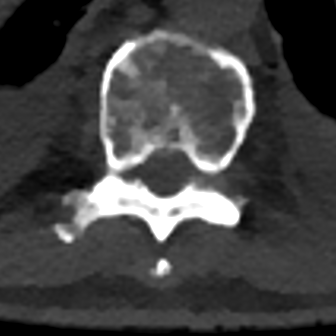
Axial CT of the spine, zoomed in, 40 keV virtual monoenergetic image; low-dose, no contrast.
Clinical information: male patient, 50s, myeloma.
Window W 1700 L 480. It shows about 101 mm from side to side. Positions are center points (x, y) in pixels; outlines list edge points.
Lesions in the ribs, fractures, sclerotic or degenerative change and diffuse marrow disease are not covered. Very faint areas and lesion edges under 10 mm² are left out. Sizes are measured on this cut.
Thoracic spine.
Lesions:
Lytic lesion, 41 x 23 mm, in 4 parts (size of the first), outline (147, 43) (153, 53) (161, 55) (169, 43) (188, 46) (194, 56) (208, 56) (209, 65) (225, 69) (226, 76) (241, 85) (242, 93) (232, 102) (229, 118) (235, 136) (225, 153) (199, 149) (206, 141) (196, 131) (192, 115) (167, 95) (169, 86) (162, 78) (139, 80) (141, 70) (133, 56), center (120, 131), center (155, 115) and center (122, 85).
Summary: one lytic lesion.